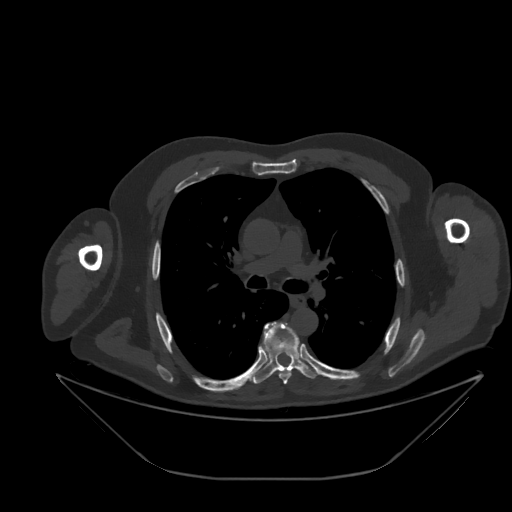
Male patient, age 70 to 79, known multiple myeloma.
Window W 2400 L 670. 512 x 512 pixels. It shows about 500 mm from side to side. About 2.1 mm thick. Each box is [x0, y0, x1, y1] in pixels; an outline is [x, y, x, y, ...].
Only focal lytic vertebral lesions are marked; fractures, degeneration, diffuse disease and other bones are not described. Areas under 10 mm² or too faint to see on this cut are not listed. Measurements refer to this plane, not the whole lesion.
Transverse CT image of the body, monoenergetic 40 keV image; non-contrast, dual-layer spectral CT.
Thoracic spine.
Spine lesions on this image:
No lytic lesion was outlined on this cut.